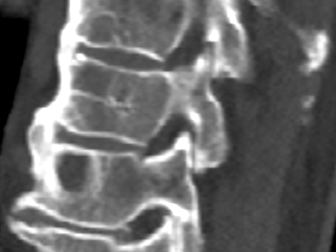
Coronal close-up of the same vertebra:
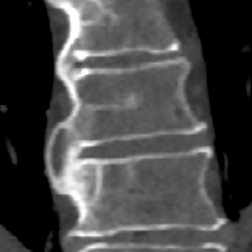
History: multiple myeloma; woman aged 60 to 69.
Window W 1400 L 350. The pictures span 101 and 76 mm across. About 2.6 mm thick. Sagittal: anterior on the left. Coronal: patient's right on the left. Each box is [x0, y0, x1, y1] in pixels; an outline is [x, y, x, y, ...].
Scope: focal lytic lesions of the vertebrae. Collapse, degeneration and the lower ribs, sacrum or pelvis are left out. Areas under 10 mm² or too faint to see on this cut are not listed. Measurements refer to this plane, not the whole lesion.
Spine CT, one level in sagittal and coronal reformats, conventional image; unenhanced low-dose dual-energy scan.
Thoracic and lumbar spine.
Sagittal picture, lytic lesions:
- 1.0 x 0.7 cm osteolytic lesion, at [81, 66, 107, 94]; mean about 100 HU.
- 1.1 x 0.8 cm osteolytic lesion, at [61, 156, 86, 191]; mean about 30 HU.
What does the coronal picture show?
- 1.1 x 0.3 cm osteolytic lesion, at [53, 131, 65, 167].
- 1.0 x 0.8 cm osteolytic lesion, at [79, 78, 111, 103]; mean about 100 HU.
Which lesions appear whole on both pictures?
The lesion at [81, 66, 107, 94] (sagittal) is the one at [79, 78, 111, 103] (coronal): 8 mm front to back, 10 mm side to side, 8 mm tall.
The lesion at [61, 156, 86, 191] (sagittal) is the one at [53, 131, 65, 167] (coronal): 8 mm front to back, 4 mm side to side, 11 mm tall.